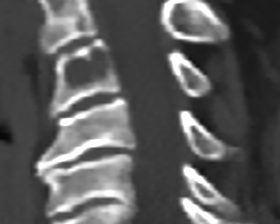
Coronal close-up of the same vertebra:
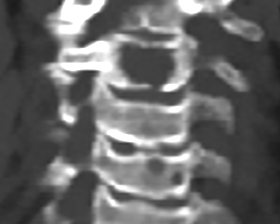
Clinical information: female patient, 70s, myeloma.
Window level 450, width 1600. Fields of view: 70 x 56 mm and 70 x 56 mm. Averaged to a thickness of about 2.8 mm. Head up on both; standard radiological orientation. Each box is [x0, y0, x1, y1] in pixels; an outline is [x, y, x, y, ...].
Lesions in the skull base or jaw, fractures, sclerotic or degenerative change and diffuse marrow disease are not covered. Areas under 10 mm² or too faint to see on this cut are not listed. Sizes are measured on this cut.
Two enlarged CT reformats of a vertebra, sagittal then coronal, monoenergetic 40 keV image; non-contrast, dual-layer spectral CT.
The pictures show the cervical spine.
The pictures are centered on C4. Also in view: C2, C3, C5 and C6.
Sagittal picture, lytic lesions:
| Finding | Size | Location |
|---|---|---|
| focal lytic lesion | 11 mm | [68, 51, 107, 86] |
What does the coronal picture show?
| Label | Size on this cut | Position |
|---|---|---|
| focal lytic lesion | 14 mm | [122, 45, 174, 88] |
| focal lytic lesion | 5 mm | [148, 156, 164, 175] |
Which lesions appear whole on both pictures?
Sagittal [68, 51, 107, 86] matches coronal [122, 45, 174, 88]; AP 10 mm, transverse 13 mm, craniocaudal 11 mm.